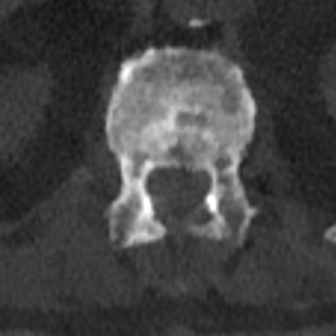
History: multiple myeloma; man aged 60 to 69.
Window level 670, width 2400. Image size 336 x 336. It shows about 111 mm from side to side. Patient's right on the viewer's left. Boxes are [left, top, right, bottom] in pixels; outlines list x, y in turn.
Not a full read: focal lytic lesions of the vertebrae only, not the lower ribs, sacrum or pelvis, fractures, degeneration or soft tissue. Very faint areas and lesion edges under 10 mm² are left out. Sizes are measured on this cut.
Spine CT, axial close-up, virtual monoenergetic reconstruction at 40 keV; low-dose, no contrast.
The slice lies in the thoracic and lumbar spine.
Levels in the slice: T12 and L1.
Recorded lesions:
[{"label": "focal osteolytic lesion", "size": "5 x 3 mm", "location": "[216, 159, 229, 169]"}]